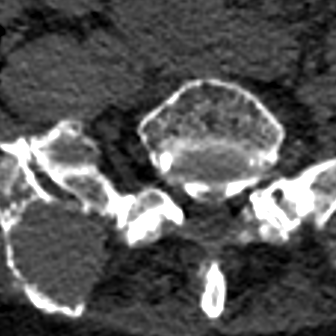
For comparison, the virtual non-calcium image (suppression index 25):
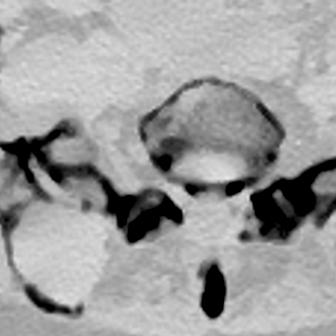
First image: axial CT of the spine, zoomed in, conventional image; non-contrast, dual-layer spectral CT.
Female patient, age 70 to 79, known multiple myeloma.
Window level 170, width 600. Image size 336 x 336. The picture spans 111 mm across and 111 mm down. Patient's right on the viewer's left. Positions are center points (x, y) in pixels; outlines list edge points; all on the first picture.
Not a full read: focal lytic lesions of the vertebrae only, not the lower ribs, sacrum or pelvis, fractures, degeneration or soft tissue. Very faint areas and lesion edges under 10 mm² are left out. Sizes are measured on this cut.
Lumbar spine.
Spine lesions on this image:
18 by 8 mm osteolytic lesion, outline (203, 83) (219, 86) (227, 93) (216, 102) (208, 99) (196, 102) (189, 111) (180, 114) (177, 111) (180, 97) (187, 90) (198, 88).
In all, one osteolytic lesion on this image.